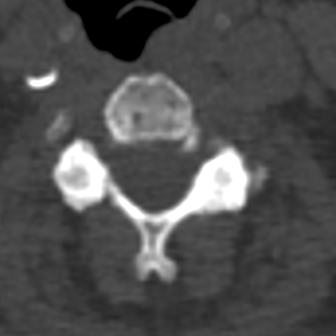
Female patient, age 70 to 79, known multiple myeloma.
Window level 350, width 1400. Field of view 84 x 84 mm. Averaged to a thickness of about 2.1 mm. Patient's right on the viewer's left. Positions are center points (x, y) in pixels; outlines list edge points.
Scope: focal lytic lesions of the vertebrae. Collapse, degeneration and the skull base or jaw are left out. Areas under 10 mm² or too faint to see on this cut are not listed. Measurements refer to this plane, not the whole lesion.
Transverse CT image centered on the spine, conventional reconstruction; low-dose technique without contrast.
Cervical spine.
Levels in the slice: C3 and C4.
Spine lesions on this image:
No focal lytic lesion is marked on this image.